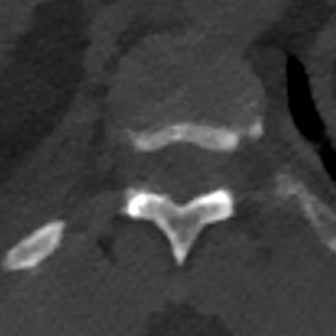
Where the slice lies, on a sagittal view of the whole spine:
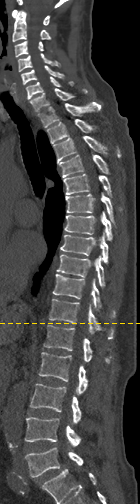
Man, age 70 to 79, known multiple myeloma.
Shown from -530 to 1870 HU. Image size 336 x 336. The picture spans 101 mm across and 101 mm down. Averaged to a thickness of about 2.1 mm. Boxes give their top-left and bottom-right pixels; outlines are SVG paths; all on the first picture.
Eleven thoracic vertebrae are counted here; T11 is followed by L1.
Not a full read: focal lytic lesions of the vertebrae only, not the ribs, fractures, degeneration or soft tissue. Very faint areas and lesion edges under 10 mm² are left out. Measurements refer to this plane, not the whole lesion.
Top picture: axial CT slice, enlarged on the vertebra, 40 keV virtual monoenergetic image; non-contrast, dual-layer spectral CT.
This is T11.
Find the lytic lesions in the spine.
No focal lytic lesion is marked on this image.